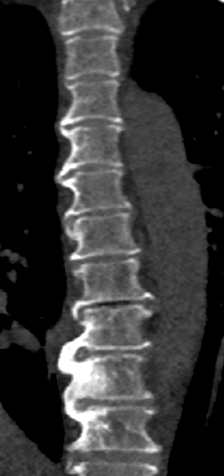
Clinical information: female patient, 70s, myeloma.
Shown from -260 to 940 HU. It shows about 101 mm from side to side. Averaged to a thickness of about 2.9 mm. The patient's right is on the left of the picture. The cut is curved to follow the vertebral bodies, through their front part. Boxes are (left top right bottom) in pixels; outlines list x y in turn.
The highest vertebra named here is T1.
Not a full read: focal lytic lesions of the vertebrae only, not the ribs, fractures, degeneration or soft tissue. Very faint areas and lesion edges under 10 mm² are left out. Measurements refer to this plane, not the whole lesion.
Coronal reconstruction of a spine CT, conventional reconstruction; low-dose technique without contrast.
Levels shown: T1 to T11.
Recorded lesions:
[{"label": "focal osteolytic lesion", "size": "10 by 5 mm", "location": "(91 100 111 111)"},
{"label": "focal osteolytic lesion", "size": "6 by 4 mm", "location": "seen as 2 separate areas, of which the first was measured, (100 134 112 142) and (104 147 114 154)"},
{"label": "focal osteolytic lesion", "size": "7 by 4 mm", "location": "(80 189 89 203)"},
{"label": "focal osteolytic lesion", "size": "12 by 7 mm", "location": "(114 266 129 291)"},
{"label": "focal osteolytic lesion", "size": "10 by 6 mm", "location": "(112 420 124 440)"}]